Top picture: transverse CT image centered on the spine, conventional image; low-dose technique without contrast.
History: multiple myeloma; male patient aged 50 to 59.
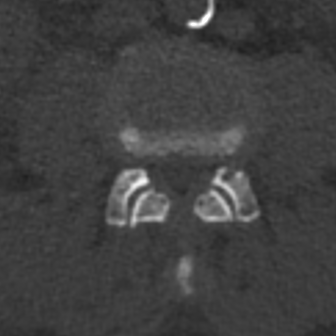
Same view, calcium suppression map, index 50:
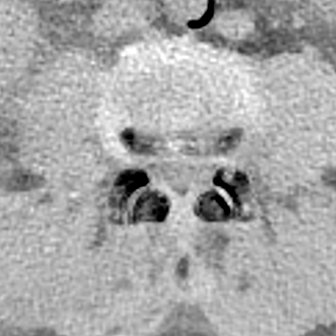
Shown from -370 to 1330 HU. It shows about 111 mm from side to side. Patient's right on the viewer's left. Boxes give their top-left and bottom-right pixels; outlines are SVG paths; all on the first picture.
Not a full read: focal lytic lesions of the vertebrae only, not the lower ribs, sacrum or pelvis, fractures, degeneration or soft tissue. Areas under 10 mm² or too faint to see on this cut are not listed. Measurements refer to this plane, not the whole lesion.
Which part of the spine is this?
The slice lies in the lumbar spine.
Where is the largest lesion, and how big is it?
No focal lytic lesion is marked on this image.